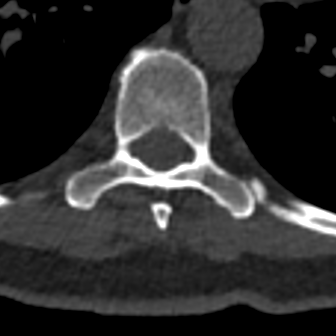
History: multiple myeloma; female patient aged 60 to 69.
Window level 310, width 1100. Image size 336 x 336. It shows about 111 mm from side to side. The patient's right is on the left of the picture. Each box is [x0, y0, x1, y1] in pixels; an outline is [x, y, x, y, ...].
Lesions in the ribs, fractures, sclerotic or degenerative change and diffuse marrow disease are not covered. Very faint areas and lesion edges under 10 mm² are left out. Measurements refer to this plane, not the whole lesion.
Axial CT slice, enlarged on the vertebra, conventional reconstruction; unenhanced low-dose dual-energy scan.
Thoracic spine.
Levels in the slice: T8 and T9.
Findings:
No lytic lesion was outlined on this cut.